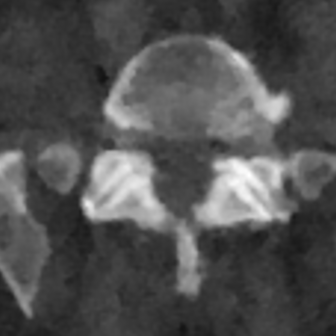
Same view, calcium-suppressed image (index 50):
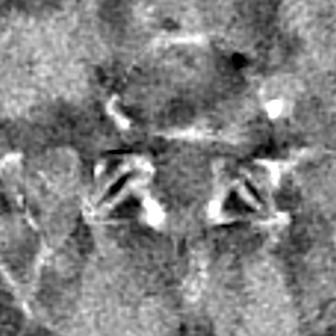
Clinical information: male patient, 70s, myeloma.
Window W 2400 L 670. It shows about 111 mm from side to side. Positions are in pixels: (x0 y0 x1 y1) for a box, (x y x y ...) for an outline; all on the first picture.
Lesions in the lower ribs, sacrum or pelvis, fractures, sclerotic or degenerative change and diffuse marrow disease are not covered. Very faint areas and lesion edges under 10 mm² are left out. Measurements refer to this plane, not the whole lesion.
First image: axial CT of the spine, zoomed in, monoenergetic 40 keV image; low-dose, no contrast.
The slice lies in the lumbar spine.
Recorded lesions:
No focal lytic lesion is marked on this image.